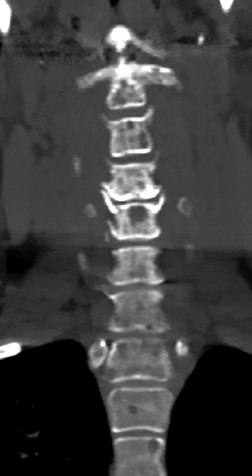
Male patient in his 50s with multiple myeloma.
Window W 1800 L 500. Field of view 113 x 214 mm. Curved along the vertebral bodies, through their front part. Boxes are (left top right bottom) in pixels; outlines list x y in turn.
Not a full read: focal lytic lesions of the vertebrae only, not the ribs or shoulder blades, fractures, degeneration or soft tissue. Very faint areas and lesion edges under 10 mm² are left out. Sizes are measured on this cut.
Coronal CT reformat of the spine, monoenergetic 40 keV image; unenhanced low-dose dual-energy scan.
The image shows C1 to T3.
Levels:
C1: (107 26 156 54)
C2: (77 58 178 109)
C3: (109 111 152 156)
C4: (104 163 158 200)
C5: (90 197 188 240)
C6: (79 246 163 284)
C7: (108 290 167 331)
T1: (103 338 171 382)
T2: (107 386 171 432)
T3: (112 437 165 475)
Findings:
Focal lytic lesion, 4 x 3 mm, at (116 95 124 103). 6 x 4 mm focal lytic lesion, at (138 135 147 147). Focal lytic lesion, 9 x 8 mm, at (129 206 147 222). 6 x 5 mm focal lytic lesion, at (118 313 130 326). 5 x 3 mm focal lytic lesion, at (105 370 115 377). 5 x 3 mm focal lytic lesion, at (128 406 137 413). 7 x 5 mm focal lytic lesion, at (148 439 158 453).
Total: seven focal lytic lesions. Largest: 9 x 8 mm.